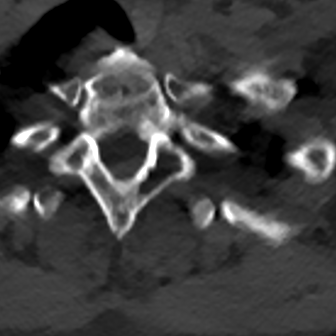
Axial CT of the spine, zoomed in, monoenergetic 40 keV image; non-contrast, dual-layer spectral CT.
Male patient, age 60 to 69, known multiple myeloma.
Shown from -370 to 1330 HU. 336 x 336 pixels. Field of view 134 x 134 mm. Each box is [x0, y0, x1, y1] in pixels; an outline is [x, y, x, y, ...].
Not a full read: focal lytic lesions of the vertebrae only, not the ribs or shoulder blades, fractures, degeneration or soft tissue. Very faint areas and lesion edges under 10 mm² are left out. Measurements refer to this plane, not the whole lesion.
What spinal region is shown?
The slice lies in the cervical and thoracic spine.
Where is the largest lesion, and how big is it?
Osteolytic lesion, 2.1 x 1.0 cm, outline [159, 153, 174, 155, 177, 158, 177, 168, 147, 193, 140, 193, 139, 186, 147, 179, 149, 173, 156, 168].
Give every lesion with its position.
Osteolytic lesion, 0.9 x 0.6 cm, seen as 2 separate areas, of which the first was measured, [96, 79, 116, 95] and [120, 84, 128, 95].
Osteolytic lesion, 0.7 x 0.4 cm, at [115, 106, 131, 117].
Osteolytic lesion, 2.1 x 1.0 cm, outline [159, 153, 174, 155, 177, 158, 177, 168, 147, 193, 140, 193, 139, 186, 147, 179, 149, 173, 156, 168].